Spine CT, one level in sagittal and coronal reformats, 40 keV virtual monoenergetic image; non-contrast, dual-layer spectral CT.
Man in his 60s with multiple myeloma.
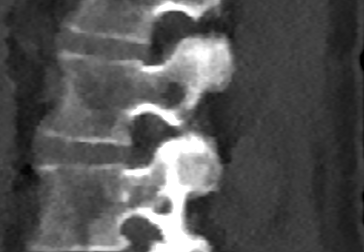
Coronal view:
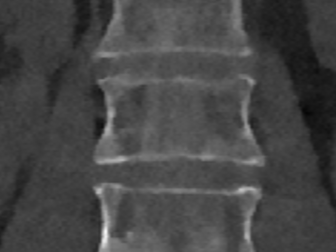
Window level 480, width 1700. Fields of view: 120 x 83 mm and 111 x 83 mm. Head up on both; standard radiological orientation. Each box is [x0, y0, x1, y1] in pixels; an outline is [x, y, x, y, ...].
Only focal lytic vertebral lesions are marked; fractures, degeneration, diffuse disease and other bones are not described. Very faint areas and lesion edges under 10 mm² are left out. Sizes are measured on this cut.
Region: lumbar spine.
The pictures are centered on L2. Neighbors in view: L1 and L3.
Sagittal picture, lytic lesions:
- 14 by 11 mm osteolytic lesion, at [81, 93, 116, 126].
- 15 by 10 mm osteolytic lesion, outline [98, 184, 100, 185, 97, 190, 108, 201, 96, 208, 100, 212, 98, 217, 89, 218, 85, 224, 81, 225, 79, 224, 81, 216, 76, 208, 87, 206, 91, 191, 83, 187].
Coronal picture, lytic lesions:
- 8 by 6 mm osteolytic lesion, at [118, 137, 139, 155].
- 8 by 5 mm osteolytic lesion, at [130, 85, 145, 107].
- 14 by 7 mm osteolytic lesion, in 2 parts (size of the first), outline [207, 96, 215, 96, 217, 99, 229, 96, 232, 103, 216, 104, 214, 107, 218, 112, 239, 112, 240, 116, 237, 118, 208, 116, 208, 111, 201, 102, 202, 98] and [216, 125, 235, 138].
- 14 by 6 mm osteolytic lesion, outline [122, 198, 131, 200, 134, 214, 129, 220, 133, 224, 122, 228, 126, 231, 125, 235, 111, 236, 120, 229, 116, 223, 116, 213].
- Partly shown osteolytic lesion, at [223, 205, 243, 251].
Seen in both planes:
The lesion at [81, 93, 116, 126] (sagittal) is the one at [118, 137, 139, 155] (coronal): 12 mm front to back, 7 mm side to side, 11 mm tall.
Sagittal [76, 184, 108, 225] matches coronal [111, 198, 134, 237]; AP 11 mm, transverse 8 mm, craniocaudal 14 mm.